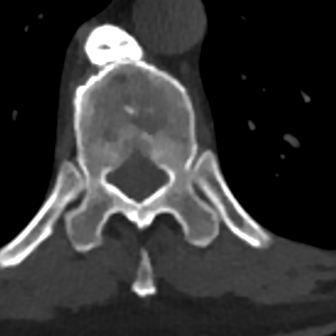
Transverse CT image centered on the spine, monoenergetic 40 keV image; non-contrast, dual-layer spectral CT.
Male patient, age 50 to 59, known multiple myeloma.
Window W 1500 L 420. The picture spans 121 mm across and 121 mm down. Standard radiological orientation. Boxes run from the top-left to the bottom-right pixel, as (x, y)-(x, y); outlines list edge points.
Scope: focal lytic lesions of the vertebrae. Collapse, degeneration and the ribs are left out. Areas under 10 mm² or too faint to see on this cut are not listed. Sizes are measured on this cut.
Thoracic spine.
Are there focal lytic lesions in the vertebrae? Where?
[{"label": "focal lytic lesion", "size": "11 by 6 mm", "location": "outline (141, 107) (143, 117) (156, 118) (157, 120) (157, 129) (153, 134) (149, 134) (146, 129) (134, 121) (140, 116)"}]